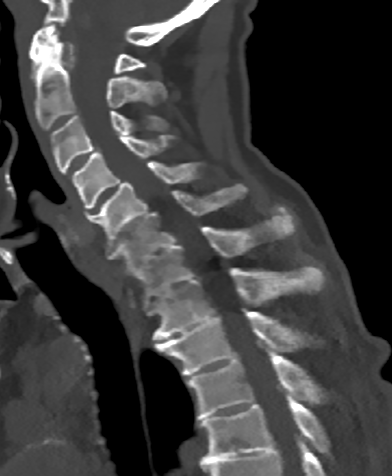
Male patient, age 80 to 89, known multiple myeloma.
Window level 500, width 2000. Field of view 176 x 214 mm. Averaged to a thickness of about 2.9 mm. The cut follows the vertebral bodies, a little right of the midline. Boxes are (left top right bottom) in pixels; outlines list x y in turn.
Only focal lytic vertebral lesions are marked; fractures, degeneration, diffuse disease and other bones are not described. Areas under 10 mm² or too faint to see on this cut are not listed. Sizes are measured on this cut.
Sagittal reconstruction of a spine CT, 40 keV virtual monoenergetic image; unenhanced low-dose dual-energy scan.
Levels shown: C1 to T5.
Lesions:
[{"label": "focal osteolytic lesion", "size": "9 x 4 mm", "location": "(231 437 249 447)"}]